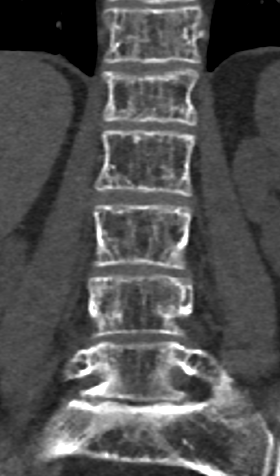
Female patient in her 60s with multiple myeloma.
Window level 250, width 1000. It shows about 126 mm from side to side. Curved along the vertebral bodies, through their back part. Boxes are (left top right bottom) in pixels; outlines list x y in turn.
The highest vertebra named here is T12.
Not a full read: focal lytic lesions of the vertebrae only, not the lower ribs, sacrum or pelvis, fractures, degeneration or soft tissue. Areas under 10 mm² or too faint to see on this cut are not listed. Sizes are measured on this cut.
Coronal reconstruction of a spine CT, standard (polyenergetic) image; low-dose technique without contrast.
Vertebrae in view: T12 to L5.
Spine lesions on this image:
- 7 by 5 mm focal osteolytic lesion, at (119 43 131 55).
- 13 by 6 mm focal osteolytic lesion, at (114 81 126 108).
- 11 by 7 mm focal osteolytic lesion, at (166 82 185 103).
- 29 by 21 mm focal osteolytic lesion, in 2 parts (size of the first), outline (127 136 133 142 134 152 139 150 141 152 143 144 149 140 156 143 155 149 147 154 151 163 146 168 146 172 149 173 154 166 159 167 161 169 159 178 167 181 163 186 157 186 152 182 135 184 125 174 117 172 116 166 110 162 110 156 119 142) and (172 138 185 177).
- 13 by 9 mm focal osteolytic lesion, in 2 parts (size of the first), (103 212 124 237) and (160 223 179 241).
- 26 by 18 mm focal osteolytic lesion, in 2 parts (size of the first), (121 284 161 328) and (101 298 107 311).
- 19 by 15 mm focal osteolytic lesion, at (120 350 156 384).
- 4 by 3 mm focal osteolytic lesion, at (190 355 198 363).